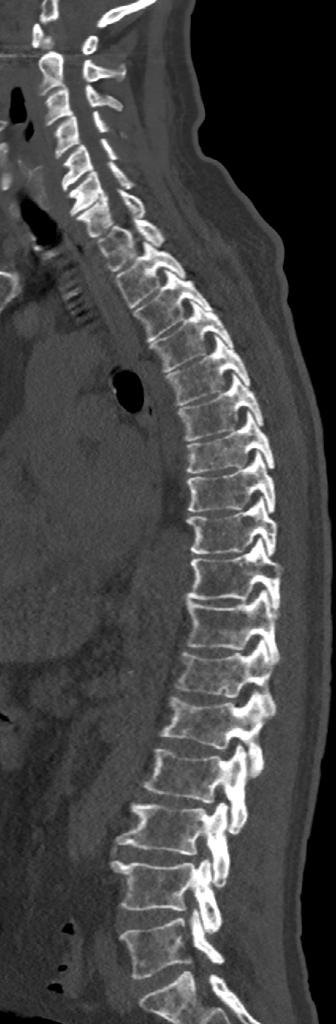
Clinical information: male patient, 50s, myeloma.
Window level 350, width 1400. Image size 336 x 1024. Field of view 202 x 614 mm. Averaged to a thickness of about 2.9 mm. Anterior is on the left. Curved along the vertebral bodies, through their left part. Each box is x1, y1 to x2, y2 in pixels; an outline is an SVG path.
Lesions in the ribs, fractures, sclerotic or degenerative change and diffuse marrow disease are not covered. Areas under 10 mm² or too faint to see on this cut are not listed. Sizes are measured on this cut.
Spine CT, sagittal reformat, standard (polyenergetic) image; non-contrast, dual-layer spectral CT.
Vertebrae in view: C1 to L5.
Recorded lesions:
0.6 x 0.5 cm focal lytic lesion, at x1=93 y1=223 x2=101 y2=230.
0.9 x 0.7 cm focal lytic lesion, in 3 parts (size of the first), x1=104 y1=239 x2=117 y2=251, x1=109 y1=255 x2=121 y2=265 and x1=115 y1=232 x2=122 y2=237; mean about 100 HU.
1.7 x 1.0 cm focal lytic lesion, at x1=120 y1=277 x2=141 y2=297; mean about 100 HU.
1.9 x 1.4 cm focal lytic lesion, in 2 parts (size of the first), x1=142 y1=305 x2=171 y2=333 and x1=172 y1=309 x2=179 y2=316; mean about 80 HU.
2.3 x 1.6 cm focal lytic lesion, outline M180 332H184L185 334V341L182 345L189 352L195 353L182 355L180 359H176L177 358L172 351L170 343L167 342L165 344H159V342H164L168 339L175 338Z; mean about 60 HU.
2.1 x 1.7 cm focal lytic lesion, outline M195 365L204 366V369L201 371L203 375L202 379H195L193 381L196 383L195 386L199 390H201V384L203 383L206 384L209 387V389L208 391L200 392L194 395H189L188 392L191 389L188 387H182V384L179 379V374L194 368Z; mean about 100 HU.
1.8 x 1.4 cm focal lytic lesion, in 2 parts (size of the first), x1=198 y1=403 x2=220 y2=431 and x1=226 y1=416 x2=235 y2=423; mean about 80 HU.
0.6 x 0.3 cm focal lytic lesion, at x1=223 y1=439 x2=229 y2=446.
2.1 x 1.3 cm focal lytic lesion, outline M220 478L225 480L223 484L226 489L225 491L220 494L221 496L219 498L215 499L213 497L214 493L211 490H209L207 495L211 499L202 501L210 502L203 507L200 504L197 497V493L201 492L207 486V481H214Z; mean about 80 HU.
2.1 x 1.6 cm focal lytic lesion, in 2 parts (size of the first), outline M207 521H212L222 526L216 538L219 544L224 541H234V543L227 548L209 550V545L206 542L203 534V527Z and x1=237 y1=517 x2=254 y2=534; mean about 80 HU.
3.1 x 1.9 cm focal lytic lesion, in 2 parts (size of the first), outline M224 563H234L238 567L243 568L242 572L248 579L241 588H234L229 592H223L219 595H206L203 592H199V586L205 582L207 574L204 569L214 572L219 565L217 564Z and x1=198 y1=563 x2=209 y2=566; mean about 60 HU.
3.0 x 1.7 cm focal lytic lesion, outline M198 609L205 611L228 612L229 617H238L239 614H244V622L239 628L218 629L217 636L212 638L207 629H200L206 625L201 623L196 612Z; mean about 60 HU.
2.4 x 1.1 cm focal lytic lesion, outline M195 659L201 662L203 665L208 664L210 662H217L219 664L223 662L225 663L224 664L226 668L221 670L215 667L213 672L217 675L216 676H212L211 673L206 671H203L200 676H188L187 675L189 671L194 669Z; mean about 110 HU.
2.3 x 1.4 cm focal lytic lesion, at x1=194 y1=709 x2=230 y2=732; mean about 80 HU.
3.6 x 2.1 cm focal lytic lesion, outline M167 757L176 760V765L172 768L173 772L171 775L174 777L173 784L177 788H180L185 781L192 780L190 778L192 770L188 768V764H193L196 761L204 763L209 761V771L213 777L205 778L201 783L206 788V792L203 793L194 784L190 785L188 792L184 790L182 793L171 789L164 790L155 787V782L165 767L163 758Z; mean about 80 HU.
2.8 x 2.1 cm focal lytic lesion, outline M161 810L166 813L164 816L168 820L176 812L182 817L184 813L187 815V823L183 825L184 831L179 834V843L153 844L147 839L146 835L149 832L147 829L148 820Z; mean about 80 HU.
1.6 x 1.0 cm focal lytic lesion, in 2 parts (size of the first), x1=161 y1=870 x2=181 y2=891 and x1=144 y1=881 x2=154 y2=890; mean about 70 HU.
0.9 x 0.7 cm focal lytic lesion, in 3 parts (size of the first), x1=139 y1=932 x2=152 y2=943, x1=175 y1=926 x2=185 y2=934 and x1=178 y1=950 x2=188 y2=958; mean about 40 HU.